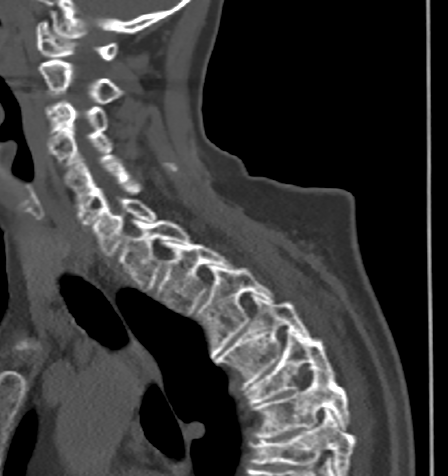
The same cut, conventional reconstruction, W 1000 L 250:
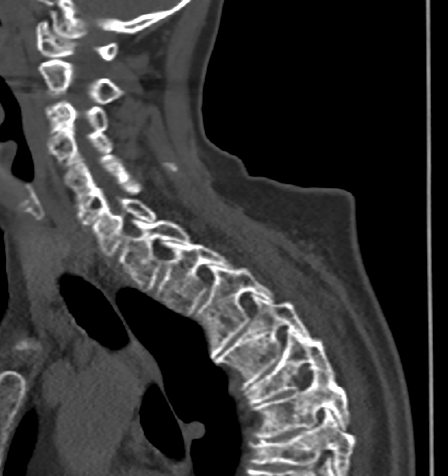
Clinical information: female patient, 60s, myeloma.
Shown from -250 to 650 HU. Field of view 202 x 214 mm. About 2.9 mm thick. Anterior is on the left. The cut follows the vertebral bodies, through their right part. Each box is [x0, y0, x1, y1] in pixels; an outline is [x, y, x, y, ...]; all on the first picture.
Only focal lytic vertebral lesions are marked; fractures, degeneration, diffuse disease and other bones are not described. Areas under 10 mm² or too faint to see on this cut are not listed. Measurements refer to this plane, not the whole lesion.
Top picture: sagittal reconstruction of a spine CT, virtual monoenergetic reconstruction at 80 keV; low-dose, no contrast.
Vertebrae in view: C1 to T8.
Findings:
Osteolytic lesion, 5 mm, at [91, 199, 100, 208].
Osteolytic lesion, 10 mm, at [171, 293, 191, 308].
Osteolytic lesion, 9 mm, at [217, 314, 232, 327].
Osteolytic lesion, 7 mm, at [223, 284, 237, 294].
Osteolytic lesion, 6 mm, at [292, 378, 304, 386].
Osteolytic lesion, 10 mm, at [279, 403, 293, 423].
Osteolytic lesion, 13 mm, at [283, 450, 312, 461].